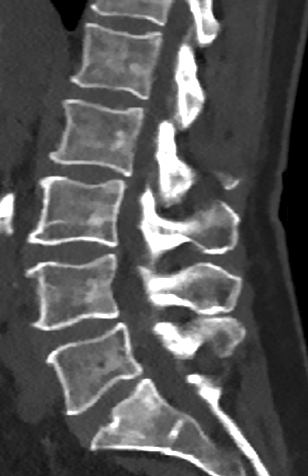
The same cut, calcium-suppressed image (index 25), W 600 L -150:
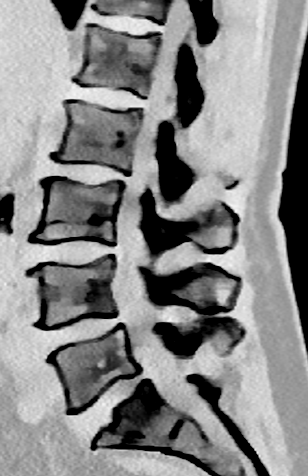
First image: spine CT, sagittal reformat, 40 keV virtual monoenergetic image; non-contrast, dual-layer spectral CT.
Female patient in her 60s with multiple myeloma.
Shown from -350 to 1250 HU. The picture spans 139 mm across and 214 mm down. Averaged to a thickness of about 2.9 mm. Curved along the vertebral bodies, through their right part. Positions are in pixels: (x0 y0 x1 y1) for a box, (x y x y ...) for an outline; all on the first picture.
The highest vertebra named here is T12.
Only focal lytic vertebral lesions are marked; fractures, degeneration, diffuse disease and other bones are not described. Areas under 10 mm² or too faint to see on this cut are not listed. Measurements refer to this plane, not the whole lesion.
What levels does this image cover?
The image shows T12 to L5.
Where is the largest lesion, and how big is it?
Focal osteolytic lesion, 14 x 8 mm, outline (63 299 68 299 68 304 72 307 85 308 74 316 68 314 63 317 55 311).
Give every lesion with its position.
- Focal osteolytic lesion, 7 x 4 mm, at (93 37 105 49).
- Focal osteolytic lesion, 14 x 8 mm, outline (63 299 68 299 68 304 72 307 85 308 74 316 68 314 63 317 55 311).
- Focal osteolytic lesion, 9 x 6 mm, at (215 285 228 305).
- Focal osteolytic lesion, 7 x 3 mm, at (117 331 123 345).